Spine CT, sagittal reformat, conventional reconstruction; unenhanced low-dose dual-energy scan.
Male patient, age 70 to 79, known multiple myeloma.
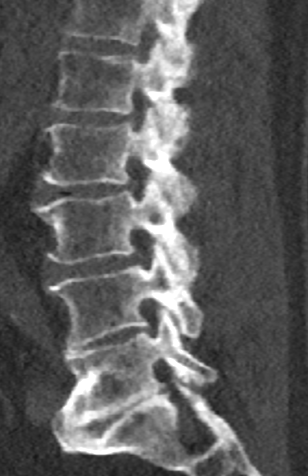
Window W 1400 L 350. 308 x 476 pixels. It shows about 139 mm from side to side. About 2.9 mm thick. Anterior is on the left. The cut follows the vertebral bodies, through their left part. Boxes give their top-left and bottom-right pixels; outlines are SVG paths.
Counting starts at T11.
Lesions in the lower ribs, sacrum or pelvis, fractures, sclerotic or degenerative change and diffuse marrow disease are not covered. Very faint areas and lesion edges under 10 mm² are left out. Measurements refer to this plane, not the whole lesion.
The image shows T11 to L5.
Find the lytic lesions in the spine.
| Label | Size on this cut | Position |
|---|---|---|
| focal lytic lesion | 8 mm | x1=65 y1=54 x2=76 y2=70 |
| focal lytic lesion | 10 mm | x1=102 y1=375 x2=120 y2=393 |